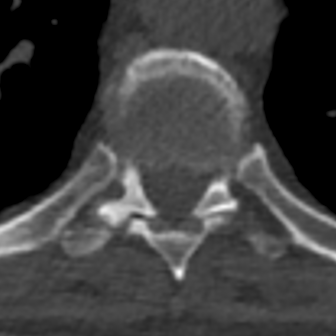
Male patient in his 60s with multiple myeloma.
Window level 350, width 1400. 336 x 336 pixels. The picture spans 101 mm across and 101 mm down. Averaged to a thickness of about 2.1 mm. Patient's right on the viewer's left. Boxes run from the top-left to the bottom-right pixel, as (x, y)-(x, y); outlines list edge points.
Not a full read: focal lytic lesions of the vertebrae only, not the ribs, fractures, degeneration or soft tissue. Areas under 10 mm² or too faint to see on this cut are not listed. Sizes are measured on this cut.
Axial CT of the spine, zoomed in, standard (polyenergetic) image; non-contrast, dual-layer spectral CT.
The slice lies in the thoracic spine.
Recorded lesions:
No lytic lesion was outlined on this cut.